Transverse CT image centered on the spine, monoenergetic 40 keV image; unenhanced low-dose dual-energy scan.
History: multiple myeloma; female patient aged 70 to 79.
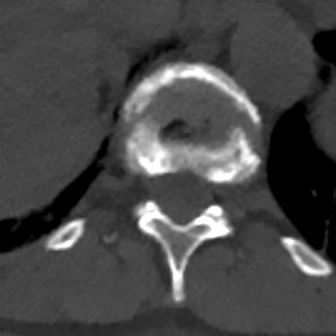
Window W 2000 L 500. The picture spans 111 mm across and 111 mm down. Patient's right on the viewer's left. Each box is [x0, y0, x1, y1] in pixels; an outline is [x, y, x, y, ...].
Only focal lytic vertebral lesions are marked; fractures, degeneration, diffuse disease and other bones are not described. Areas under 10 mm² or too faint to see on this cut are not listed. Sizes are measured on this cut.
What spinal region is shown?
The slice lies in the thoracic spine.
The slice cuts parts of T11 and T12.
T11 lies at [128, 123, 259, 299].
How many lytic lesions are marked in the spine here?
No lytic lesion is recorded on this cut.